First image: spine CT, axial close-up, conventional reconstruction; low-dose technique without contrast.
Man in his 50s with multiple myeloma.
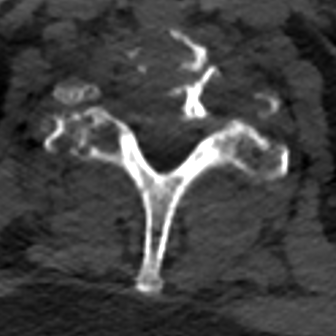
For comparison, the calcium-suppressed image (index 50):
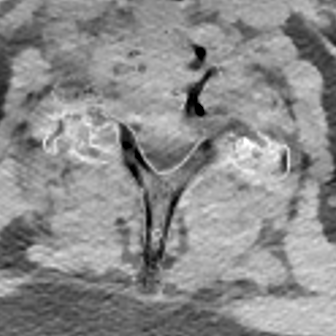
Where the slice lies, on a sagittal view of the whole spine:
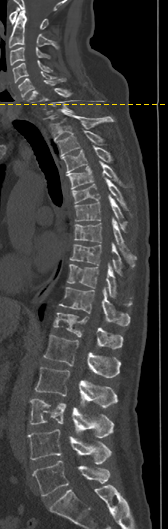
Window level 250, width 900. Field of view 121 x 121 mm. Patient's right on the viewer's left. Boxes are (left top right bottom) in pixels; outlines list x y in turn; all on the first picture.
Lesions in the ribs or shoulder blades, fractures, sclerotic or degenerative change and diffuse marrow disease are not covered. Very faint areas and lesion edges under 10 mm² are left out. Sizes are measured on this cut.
Levels in the slice: C6, C7 and T1.
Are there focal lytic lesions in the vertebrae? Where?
30 mm osteolytic lesion, in 2 parts (size of the first), outline (156 36 171 36 184 43 194 58 182 60 178 70 199 72 199 78 174 84 167 91 173 98 183 97 180 113 173 117 151 117 146 113 151 85 144 78 146 65 136 58 138 51) and (92 126 118 146).